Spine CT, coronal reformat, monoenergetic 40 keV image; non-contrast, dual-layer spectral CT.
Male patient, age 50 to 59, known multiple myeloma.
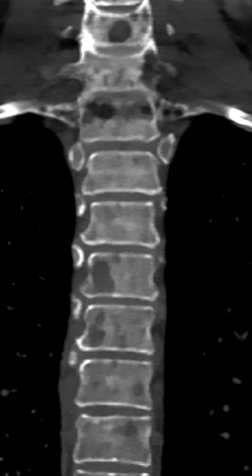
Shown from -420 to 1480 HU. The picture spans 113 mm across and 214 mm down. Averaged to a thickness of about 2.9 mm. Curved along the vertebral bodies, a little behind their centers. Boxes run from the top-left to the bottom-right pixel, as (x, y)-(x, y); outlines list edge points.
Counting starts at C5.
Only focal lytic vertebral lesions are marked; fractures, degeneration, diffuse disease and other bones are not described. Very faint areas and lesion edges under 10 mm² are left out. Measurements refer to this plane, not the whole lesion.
Vertebrae in view: C5 to T8.
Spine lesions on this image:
Focal osteolytic lesion, 12 x 9 mm, at (108, 20)-(131, 42). 16 x 8 mm focal osteolytic lesion, at (140, 52)-(159, 87). 16 x 10 mm focal osteolytic lesion, at (82, 99)-(114, 125). Focal osteolytic lesion, 12 x 5 mm, at (127, 104)-(152, 115). 6 x 4 mm focal osteolytic lesion, at (86, 229)-(97, 239). Focal osteolytic lesion, 16 x 10 mm, at (90, 260)-(113, 292). Focal osteolytic lesion, 15 x 8 mm, at (88, 312)-(104, 344). 6 x 4 mm focal osteolytic lesion, at (134, 382)-(143, 395). 9 x 7 mm focal osteolytic lesion, at (118, 421)-(136, 436).
In all, nine focal osteolytic lesions on this image.